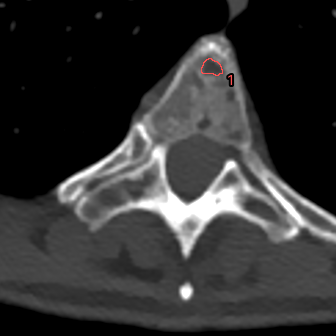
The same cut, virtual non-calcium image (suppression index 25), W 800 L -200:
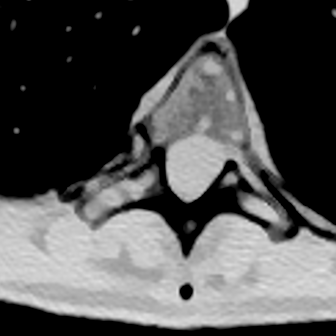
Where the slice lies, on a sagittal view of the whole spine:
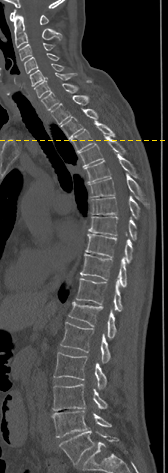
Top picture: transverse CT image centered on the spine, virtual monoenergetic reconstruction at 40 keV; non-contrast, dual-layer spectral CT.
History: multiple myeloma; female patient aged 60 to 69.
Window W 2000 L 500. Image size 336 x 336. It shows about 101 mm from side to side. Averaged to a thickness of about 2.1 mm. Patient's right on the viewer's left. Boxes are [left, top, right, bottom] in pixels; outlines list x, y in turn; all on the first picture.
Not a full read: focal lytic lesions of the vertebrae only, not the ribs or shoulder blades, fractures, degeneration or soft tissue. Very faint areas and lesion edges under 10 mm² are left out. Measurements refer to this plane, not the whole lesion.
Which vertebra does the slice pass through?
Levels in the slice: T3 and T4.
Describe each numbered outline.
1. 6 x 4 mm focal lytic lesion, at [202, 59, 221, 74].